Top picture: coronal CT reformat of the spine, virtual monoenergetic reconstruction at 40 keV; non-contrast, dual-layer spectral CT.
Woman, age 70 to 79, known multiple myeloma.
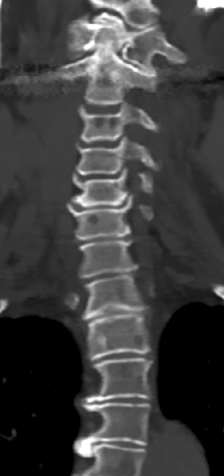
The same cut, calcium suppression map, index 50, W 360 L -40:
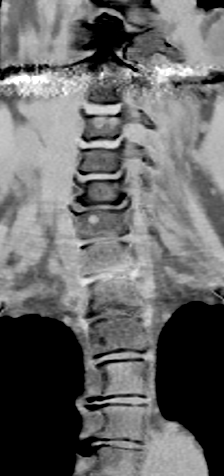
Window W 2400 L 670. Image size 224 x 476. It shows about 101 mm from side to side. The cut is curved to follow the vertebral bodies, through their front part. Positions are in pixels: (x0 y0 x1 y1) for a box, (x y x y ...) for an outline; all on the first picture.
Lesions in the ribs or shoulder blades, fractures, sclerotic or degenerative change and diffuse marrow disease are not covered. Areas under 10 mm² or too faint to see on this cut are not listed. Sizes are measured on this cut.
The image shows C1 to T5.
Levels:
C1: (69 14 187 72)
C2: (57 32 157 104)
C3: (79 103 157 142)
C4: (77 138 158 174)
C5: (71 171 152 206)
C6: (69 201 152 240)
C7: (79 241 137 277)
T1: (84 275 144 318)
T2: (88 314 149 358)
T3: (87 358 150 401)
T4: (77 403 148 444)
T5: (75 444 144 475)
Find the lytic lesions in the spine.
6 x 5 mm osteolytic lesion, at (93 118 106 128). 6 x 4 mm osteolytic lesion, at (86 215 98 224). Partly visible osteolytic lesion, outline (127 453 129 454 128 457 133 461 133 475 111 475 108 472 110 467 117 469 121 459 125 457).
Total: three osteolytic lesions.